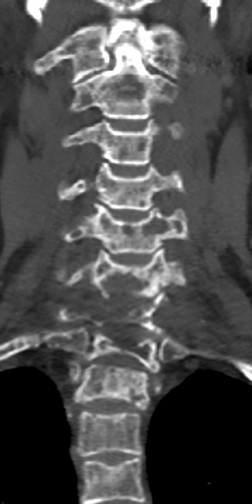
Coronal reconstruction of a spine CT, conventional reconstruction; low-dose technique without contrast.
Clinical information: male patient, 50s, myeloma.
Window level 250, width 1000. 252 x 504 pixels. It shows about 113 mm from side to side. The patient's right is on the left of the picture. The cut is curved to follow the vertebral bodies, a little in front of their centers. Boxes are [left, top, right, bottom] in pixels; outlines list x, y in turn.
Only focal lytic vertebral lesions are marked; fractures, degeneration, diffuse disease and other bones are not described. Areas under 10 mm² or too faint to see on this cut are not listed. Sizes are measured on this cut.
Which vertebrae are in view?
Levels shown: C1 to T4.
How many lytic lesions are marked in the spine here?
Twelve focal lytic lesions.
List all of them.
6 x 4 mm focal lytic lesion, at [81, 94, 93, 104].
16 x 11 mm focal lytic lesion, at [111, 75, 145, 98]; attenuation near 80 HU.
4 x 3 mm focal lytic lesion, at [137, 143, 145, 150].
7 x 4 mm focal lytic lesion, at [101, 176, 114, 186].
6 x 4 mm focal lytic lesion, at [122, 226, 133, 234].
10 x 8 mm focal lytic lesion, at [142, 217, 162, 235]; attenuation near 70 HU.
6 x 3 mm focal lytic lesion, at [98, 263, 108, 271].
28 x 22 mm focal lytic lesion, in 3 parts (size of the first), outline [115, 274, 128, 274, 147, 282, 146, 286, 131, 293, 136, 298, 151, 299, 152, 303, 149, 306, 142, 305, 139, 308, 141, 313, 137, 316, 135, 310, 131, 309, 122, 319, 140, 326, 134, 332, 127, 332, 120, 324, 105, 327, 113, 307, 107, 303, 109, 294, 103, 288, 103, 281], outline [118, 335, 129, 336, 136, 340, 136, 345, 138, 347, 147, 347, 147, 356, 142, 357, 133, 351, 122, 349, 117, 346, 113, 341, 112, 336] and [117, 356, 136, 362]; attenuation near 50 HU.
11 x 5 mm focal lytic lesion, at [90, 368, 102, 391].
6 x 4 mm focal lytic lesion, at [130, 391, 142, 401].
6 x 2 mm focal lytic lesion, at [127, 429, 132, 440].
11 x 8 mm focal lytic lesion, at [116, 473, 136, 494]; attenuation near 100 HU.